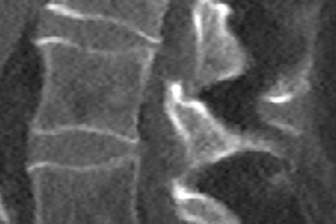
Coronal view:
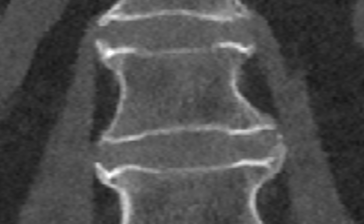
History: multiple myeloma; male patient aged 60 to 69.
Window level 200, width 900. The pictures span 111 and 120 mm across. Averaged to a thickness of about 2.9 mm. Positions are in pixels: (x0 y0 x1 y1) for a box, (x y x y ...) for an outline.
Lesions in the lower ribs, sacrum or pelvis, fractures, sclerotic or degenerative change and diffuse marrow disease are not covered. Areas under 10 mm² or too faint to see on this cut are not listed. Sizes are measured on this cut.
Sagittal and coronal CT close-ups of one vertebra, monoenergetic 80 keV image; low-dose, no contrast.
The pictures show the lumbar spine.
The pictures are centered on L3. Neighbors in view: L2 and L4.
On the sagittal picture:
Focal lytic lesion, 6 mm, at (75 100 86 116).
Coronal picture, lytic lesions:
- Focal lytic lesion, 7 mm, at (199 101 219 116).
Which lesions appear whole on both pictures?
Sagittal (75 100 86 116) matches coronal (199 101 219 116); AP 4 mm, transverse 7 mm, craniocaudal 5 mm.